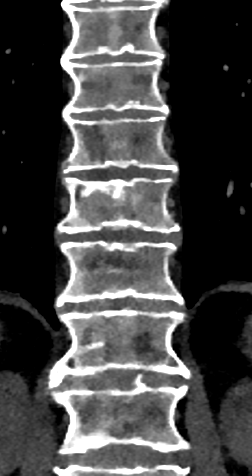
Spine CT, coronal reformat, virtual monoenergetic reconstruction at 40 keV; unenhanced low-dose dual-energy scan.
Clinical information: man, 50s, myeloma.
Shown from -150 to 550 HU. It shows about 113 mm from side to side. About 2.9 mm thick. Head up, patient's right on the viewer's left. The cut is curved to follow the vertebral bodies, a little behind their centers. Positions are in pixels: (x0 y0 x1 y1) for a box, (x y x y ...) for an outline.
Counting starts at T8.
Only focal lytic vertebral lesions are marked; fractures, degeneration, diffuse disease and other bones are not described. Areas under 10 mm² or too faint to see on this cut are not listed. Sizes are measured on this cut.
The image shows T8 to L3.
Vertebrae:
T8: (64 5 163 57); T9: (62 61 167 111); T10: (64 117 176 171); T11: (57 178 179 232); T12: (57 241 182 304); L1: (49 311 189 384); L2: (55 387 188 452); L3: (55 466 188 475)
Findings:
Focal lytic lesion, 19 mm, at (82 125 110 163).
Focal lytic lesion, 17 mm, at (94 256 131 266).
Focal lytic lesion, 4 mm, at (68 358 74 367).
Focal lytic lesion, 17 mm, outline (145 332 152 337 149 342 150 347 153 348 155 352 164 355 165 357 163 359 160 357 158 361 151 361 153 356 151 352 145 354 137 354 135 352 132 338 135 335 143 335).